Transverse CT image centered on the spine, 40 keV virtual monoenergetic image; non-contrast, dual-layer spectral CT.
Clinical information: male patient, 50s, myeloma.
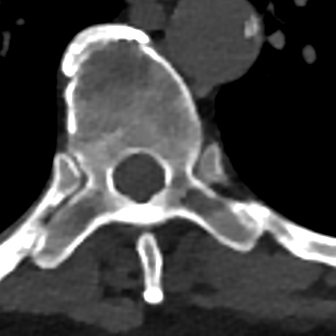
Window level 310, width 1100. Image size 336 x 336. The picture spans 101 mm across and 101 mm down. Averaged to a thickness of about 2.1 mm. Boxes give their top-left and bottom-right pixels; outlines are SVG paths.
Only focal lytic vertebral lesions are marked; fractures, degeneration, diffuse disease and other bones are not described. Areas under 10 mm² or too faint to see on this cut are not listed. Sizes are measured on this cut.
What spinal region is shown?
The slice lies in the thoracic spine.
The slice cuts parts of T7 and T8.
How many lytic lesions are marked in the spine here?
One focal osteolytic lesion.
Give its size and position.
Focal osteolytic lesion, 23 mm, outline M119 39L134 42L135 54L149 60L147 86L141 88L132 83H118L108 85L101 91H93L90 99L82 97L80 90L83 87L86 61L95 51Z.